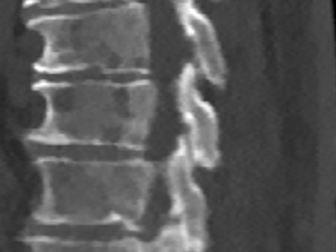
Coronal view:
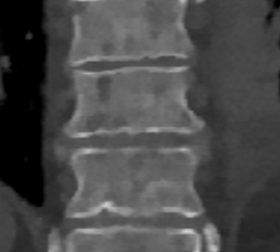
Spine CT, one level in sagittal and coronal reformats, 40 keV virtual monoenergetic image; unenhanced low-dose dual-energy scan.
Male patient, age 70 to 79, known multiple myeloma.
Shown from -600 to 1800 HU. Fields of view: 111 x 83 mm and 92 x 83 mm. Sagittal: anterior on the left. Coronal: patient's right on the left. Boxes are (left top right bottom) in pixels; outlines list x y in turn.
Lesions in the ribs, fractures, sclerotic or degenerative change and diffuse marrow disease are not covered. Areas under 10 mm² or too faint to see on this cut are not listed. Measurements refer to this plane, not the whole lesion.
Region: thoracic spine.
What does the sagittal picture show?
0.5 x 0.3 cm focal osteolytic lesion, in 2 parts (size of the first), (70 20 81 33) and (71 35 81 49).
0.5 x 0.4 cm focal osteolytic lesion, at (107 52 119 67).
0.9 x 0.7 cm focal osteolytic lesion, at (53 89 75 111).
0.6 x 0.5 cm focal osteolytic lesion, at (103 127 119 141).
1.0 x 0.5 cm focal osteolytic lesion, at (113 89 128 116).
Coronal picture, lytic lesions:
- 0.8 x 0.5 cm focal osteolytic lesion, at (87 114 108 129).
- 0.9 x 0.5 cm focal osteolytic lesion, at (97 76 111 101).
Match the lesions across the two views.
The lesion at (103 127 119 141) (sagittal) is the one at (87 114 108 129) (coronal): 5 mm front to back, 7 mm side to side, 5 mm tall.
Sagittal (113 89 128 116) matches coronal (97 76 111 101); AP 5 mm, transverse 5 mm, craniocaudal 9 mm.